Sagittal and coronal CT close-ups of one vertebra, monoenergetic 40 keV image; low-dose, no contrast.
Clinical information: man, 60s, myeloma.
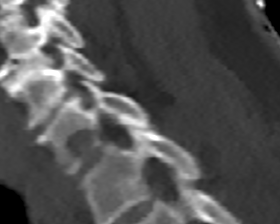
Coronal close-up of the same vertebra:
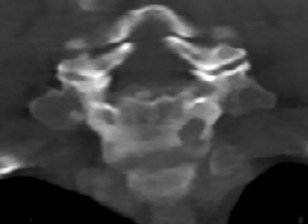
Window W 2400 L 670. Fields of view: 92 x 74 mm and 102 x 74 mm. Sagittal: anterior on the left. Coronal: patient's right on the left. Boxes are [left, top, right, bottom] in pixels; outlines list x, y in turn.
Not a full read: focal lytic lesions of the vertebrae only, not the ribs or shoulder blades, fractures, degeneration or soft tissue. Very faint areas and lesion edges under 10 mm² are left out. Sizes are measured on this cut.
Region: cervical and thoracic spine.
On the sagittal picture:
10 x 8 mm osteolytic lesion, outline [83, 128, 90, 131, 92, 139, 90, 151, 85, 157, 74, 156, 67, 147, 67, 137].
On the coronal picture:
11 x 9 mm osteolytic lesion, outline [194, 117, 199, 118, 203, 123, 197, 137, 203, 143, 196, 148, 186, 147, 177, 135, 180, 129].
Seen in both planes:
The lesion at [67, 128, 92, 157] (sagittal) is the one at [177, 117, 203, 148] (coronal).